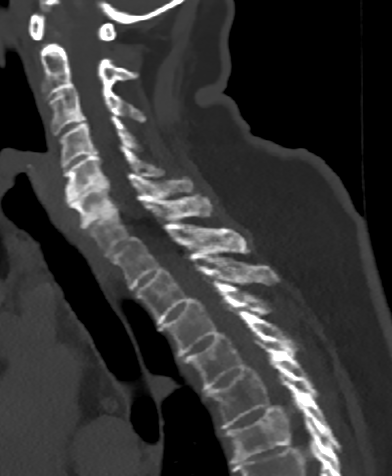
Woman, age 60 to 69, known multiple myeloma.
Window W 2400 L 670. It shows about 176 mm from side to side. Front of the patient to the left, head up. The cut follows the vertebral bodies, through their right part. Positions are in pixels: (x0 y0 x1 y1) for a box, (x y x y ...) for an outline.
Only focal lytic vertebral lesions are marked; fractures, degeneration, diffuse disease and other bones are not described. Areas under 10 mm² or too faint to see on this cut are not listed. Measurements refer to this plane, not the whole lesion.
Sagittal CT reformat of the spine, 40 keV virtual monoenergetic image; non-contrast, dual-layer spectral CT.
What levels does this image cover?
The image shows C1 to T7.
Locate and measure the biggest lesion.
12 x 5 mm focal lytic lesion, at (144 291 164 312).
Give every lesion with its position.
6 x 3 mm focal lytic lesion, at (46 57 55 67).
12 x 5 mm focal lytic lesion, at (144 291 164 312).
9 x 8 mm focal lytic lesion, at (205 360 224 377).
10 x 5 mm focal lytic lesion, at (231 385 250 404).
10 x 6 mm focal lytic lesion, at (244 434 265 448).